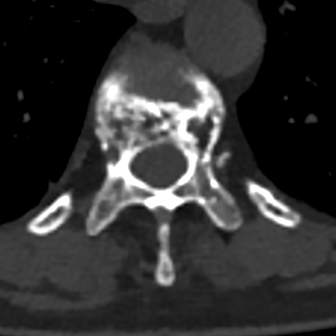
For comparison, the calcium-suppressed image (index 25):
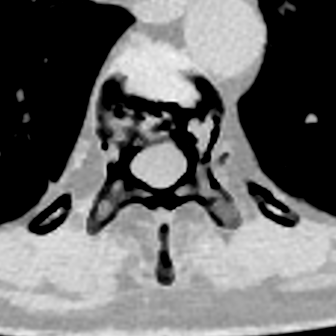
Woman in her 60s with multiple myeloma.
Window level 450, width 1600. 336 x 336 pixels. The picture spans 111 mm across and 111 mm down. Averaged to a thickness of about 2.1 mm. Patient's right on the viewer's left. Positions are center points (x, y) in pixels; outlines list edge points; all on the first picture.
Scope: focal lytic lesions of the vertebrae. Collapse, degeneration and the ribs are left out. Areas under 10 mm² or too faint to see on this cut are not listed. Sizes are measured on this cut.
First image: spine CT, axial close-up, monoenergetic 40 keV image; unenhanced low-dose dual-energy scan.
Region: thoracic spine.
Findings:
[{"label": "focal lytic lesion", "size": "1.1 x 0.8 cm", "location": "seen as 2 separate areas, of which the first was measured, outline (207, 117) (212, 123) (212, 128) (208, 132) (207, 144) (200, 148) (198, 138) (187, 127) (192, 120) (202, 123) and center (120, 129)"}]